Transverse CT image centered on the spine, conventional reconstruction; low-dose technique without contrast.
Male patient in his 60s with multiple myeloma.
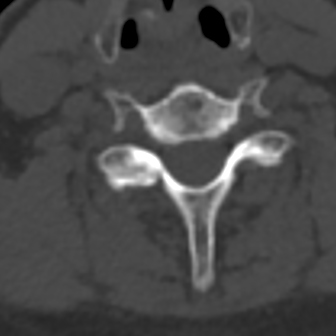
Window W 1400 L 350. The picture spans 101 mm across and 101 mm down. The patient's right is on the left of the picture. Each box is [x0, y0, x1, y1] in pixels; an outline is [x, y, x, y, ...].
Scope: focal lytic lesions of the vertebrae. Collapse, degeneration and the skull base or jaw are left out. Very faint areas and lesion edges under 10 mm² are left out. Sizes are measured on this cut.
Region: cervical spine.
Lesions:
No lytic lesion was outlined on this cut.